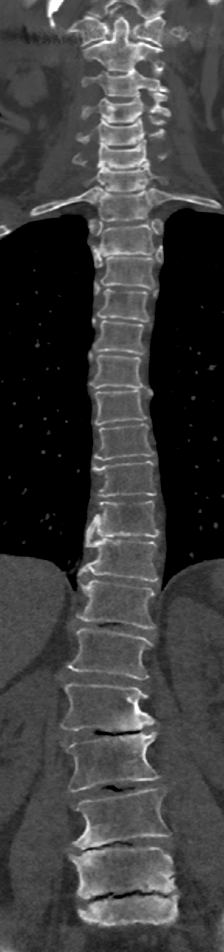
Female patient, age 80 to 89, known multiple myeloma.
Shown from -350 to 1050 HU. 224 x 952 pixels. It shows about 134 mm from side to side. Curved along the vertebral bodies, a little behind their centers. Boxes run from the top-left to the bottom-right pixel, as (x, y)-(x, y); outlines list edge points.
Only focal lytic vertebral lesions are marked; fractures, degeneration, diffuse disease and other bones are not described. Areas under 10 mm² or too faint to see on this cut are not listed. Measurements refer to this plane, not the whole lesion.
Coronal CT reformat of the spine, conventional reconstruction; unenhanced low-dose dual-energy scan.
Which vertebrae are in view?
Levels shown: C1 to L5.
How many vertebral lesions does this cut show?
Four focal osteolytic lesions.
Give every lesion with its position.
- Focal osteolytic lesion, 8 mm, at (115, 109)-(127, 117).
- Focal osteolytic lesion, 14 mm, at (109, 286)-(126, 305); attenuation near 80 HU.
- Focal osteolytic lesion, 16 mm, at (121, 505)-(145, 526); attenuation near 40 HU.
- Focal osteolytic lesion, 11 mm, at (112, 698)-(129, 709); attenuation near 30 HU.